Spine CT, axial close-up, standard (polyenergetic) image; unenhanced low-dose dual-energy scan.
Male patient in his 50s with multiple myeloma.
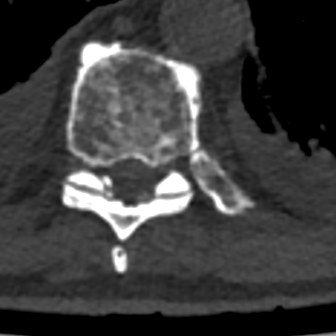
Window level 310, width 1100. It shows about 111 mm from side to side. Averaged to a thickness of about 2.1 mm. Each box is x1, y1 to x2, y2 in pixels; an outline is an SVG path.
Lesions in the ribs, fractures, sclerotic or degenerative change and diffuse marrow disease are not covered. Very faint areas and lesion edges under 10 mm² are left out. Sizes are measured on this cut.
The slice lies in the thoracic spine.
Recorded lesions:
[{"label": "osteolytic lesion", "size": "22 x 11 mm", "location": "seen as 3 separate areas, of which the first was measured, outline M87 90L94 93L102 102V111L95 115L92 123L96 127H101L108 137L107 143L96 138L91 140V145L97 149L95 155L78 148L73 129L75 122L83 119L79 101Z, outline M134 58H145L143 65L145 72H156L162 67L169 71V78L158 84L159 91H156L145 80H136L133 83V94H127L124 91L115 74L124 64L131 63Z and outline M175 92L183 96L178 104L180 125L166 132L162 129L161 123L168 121L172 114L170 96Z"}]